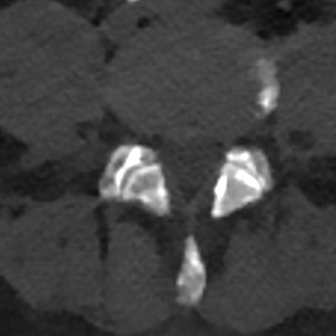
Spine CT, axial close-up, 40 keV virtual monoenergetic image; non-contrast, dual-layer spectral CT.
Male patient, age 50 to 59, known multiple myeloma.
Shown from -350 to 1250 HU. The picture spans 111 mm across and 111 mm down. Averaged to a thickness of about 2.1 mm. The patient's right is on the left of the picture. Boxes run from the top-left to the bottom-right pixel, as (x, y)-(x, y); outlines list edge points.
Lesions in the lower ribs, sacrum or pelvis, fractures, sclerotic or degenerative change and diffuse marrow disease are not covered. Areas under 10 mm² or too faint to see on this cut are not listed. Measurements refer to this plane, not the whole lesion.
The slice lies in the lumbar spine.
The slice cuts parts of L4 and L5.
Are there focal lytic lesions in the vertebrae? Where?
No lytic lesion was outlined on this cut.